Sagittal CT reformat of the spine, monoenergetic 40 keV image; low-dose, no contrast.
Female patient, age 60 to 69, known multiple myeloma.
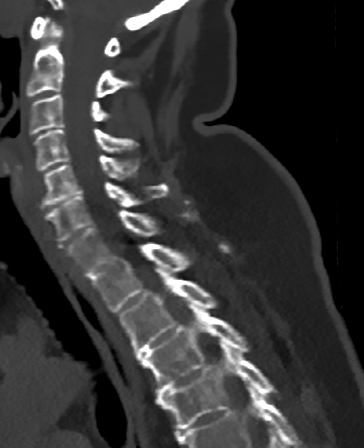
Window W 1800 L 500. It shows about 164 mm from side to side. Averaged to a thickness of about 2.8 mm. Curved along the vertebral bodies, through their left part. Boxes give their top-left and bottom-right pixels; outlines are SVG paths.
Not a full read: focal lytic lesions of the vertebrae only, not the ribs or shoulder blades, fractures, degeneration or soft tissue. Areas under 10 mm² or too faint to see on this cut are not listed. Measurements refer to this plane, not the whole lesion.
The image shows C1 to T5.
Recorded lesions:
- Osteolytic lesion, 8 mm, at x1=61 y1=212 x2=70 y2=229.
- Osteolytic lesion, 7 mm, at x1=86 y1=236 x2=101 y2=247.
- Osteolytic lesion, 5 mm, at x1=107 y1=281 x2=116 y2=288.
- Osteolytic lesion, 13 mm, at x1=176 y1=393 x2=201 y2=416.